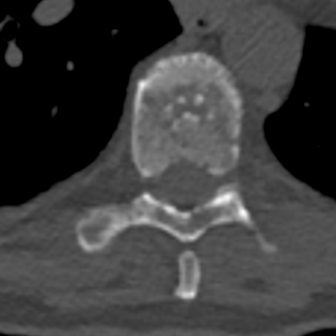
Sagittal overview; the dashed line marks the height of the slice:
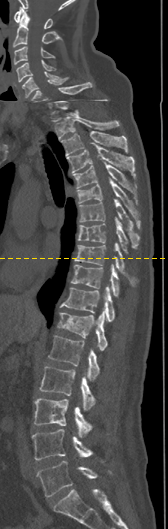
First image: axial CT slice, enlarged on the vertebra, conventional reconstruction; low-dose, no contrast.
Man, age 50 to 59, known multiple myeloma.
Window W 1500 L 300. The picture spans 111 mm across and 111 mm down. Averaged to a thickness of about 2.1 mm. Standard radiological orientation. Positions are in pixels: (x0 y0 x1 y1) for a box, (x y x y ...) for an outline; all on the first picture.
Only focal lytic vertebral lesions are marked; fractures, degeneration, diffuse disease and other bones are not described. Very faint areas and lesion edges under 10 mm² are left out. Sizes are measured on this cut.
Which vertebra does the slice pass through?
The slice cuts parts of T8 and T9.
T9 lies at (77 53 249 250).
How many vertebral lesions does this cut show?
Two focal osteolytic lesions.
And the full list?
- Focal osteolytic lesion, 26 x 11 mm, seen as 3 separate areas, of which the first was measured, outline (179 85 196 87 196 92 190 99 195 106 208 99 206 92 211 85 216 86 222 92 222 96 217 104 208 107 203 117 192 111 184 111 181 116 175 117 172 102 165 105 160 103 148 105 144 101 147 95 156 97 160 94 168 94), (215 115 234 143) and (171 133 186 145).
- Focal osteolytic lesion, 8 x 5 mm, at (191 210 211 226).